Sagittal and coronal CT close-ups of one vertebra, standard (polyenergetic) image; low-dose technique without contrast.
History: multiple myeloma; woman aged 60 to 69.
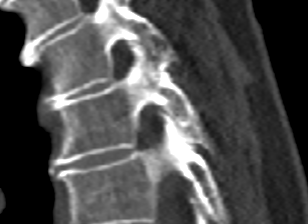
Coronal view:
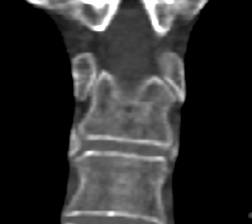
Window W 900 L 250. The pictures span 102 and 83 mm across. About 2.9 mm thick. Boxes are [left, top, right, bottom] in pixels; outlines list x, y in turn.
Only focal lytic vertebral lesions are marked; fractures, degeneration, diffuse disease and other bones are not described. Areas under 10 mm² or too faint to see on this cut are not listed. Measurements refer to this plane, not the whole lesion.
Region: thoracic spine.
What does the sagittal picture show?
[{"label": "focal osteolytic lesion", "size": "8 x 5 mm", "location": "[82, 34, 100, 57]"}]
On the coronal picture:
[{"label": "focal osteolytic lesion", "size": "8 x 4 mm", "location": "[99, 85, 110, 110]"}]